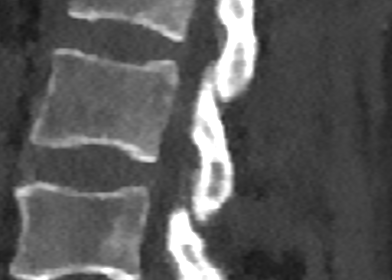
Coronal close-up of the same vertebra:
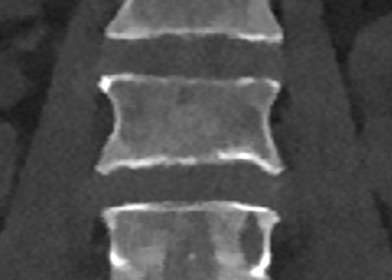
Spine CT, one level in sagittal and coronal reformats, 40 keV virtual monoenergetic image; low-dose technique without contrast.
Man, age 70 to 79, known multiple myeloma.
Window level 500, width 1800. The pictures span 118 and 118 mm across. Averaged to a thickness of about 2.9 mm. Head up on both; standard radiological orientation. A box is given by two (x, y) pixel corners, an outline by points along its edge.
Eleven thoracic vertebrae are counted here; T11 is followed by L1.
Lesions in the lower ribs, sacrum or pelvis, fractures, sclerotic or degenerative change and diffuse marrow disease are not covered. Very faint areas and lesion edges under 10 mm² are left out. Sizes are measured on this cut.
Lumbar spine.
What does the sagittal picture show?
No lytic lesion was outlined on this cut.
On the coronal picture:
| Label | Size on this cut | Position |
|---|---|---|
| lytic lesion | 15 x 6 mm | outline (249, 213) (256, 218) (262, 236) (259, 257) (252, 264) (248, 263) (241, 247) (241, 228) |